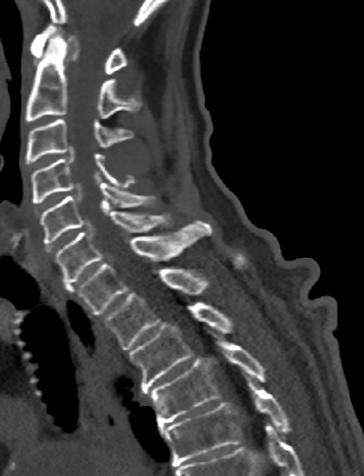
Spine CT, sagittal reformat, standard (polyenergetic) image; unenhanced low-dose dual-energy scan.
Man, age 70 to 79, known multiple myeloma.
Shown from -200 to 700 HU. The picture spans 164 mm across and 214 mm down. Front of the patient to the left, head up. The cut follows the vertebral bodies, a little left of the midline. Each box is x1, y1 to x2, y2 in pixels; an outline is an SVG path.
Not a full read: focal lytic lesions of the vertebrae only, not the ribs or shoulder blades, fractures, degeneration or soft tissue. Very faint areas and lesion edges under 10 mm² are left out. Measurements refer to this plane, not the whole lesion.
The image shows C1 to T5.
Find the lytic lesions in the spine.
11 by 5 mm lytic lesion, at x1=38 y1=87 x2=58 y2=104. Lytic lesion, 6 by 4 mm, at x1=59 y1=175 x2=68 y2=185. Lytic lesion, 8 by 4 mm, at x1=65 y1=203 x2=74 y2=219. 6 by 4 mm lytic lesion, at x1=105 y1=275 x2=116 y2=284.
Total: four lytic lesions. The largest measures 11 by 5 mm.